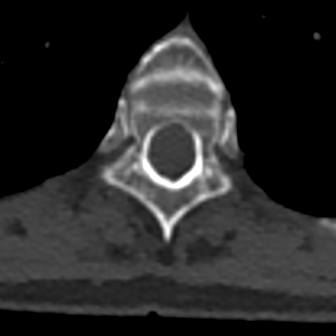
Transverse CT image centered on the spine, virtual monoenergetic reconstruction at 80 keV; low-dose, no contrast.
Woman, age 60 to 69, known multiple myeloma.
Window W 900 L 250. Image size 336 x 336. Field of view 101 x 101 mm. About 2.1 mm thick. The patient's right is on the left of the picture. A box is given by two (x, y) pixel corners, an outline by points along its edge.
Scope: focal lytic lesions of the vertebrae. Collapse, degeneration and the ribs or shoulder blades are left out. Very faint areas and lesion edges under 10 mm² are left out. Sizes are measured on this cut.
The slice lies in the thoracic spine.
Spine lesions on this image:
1.1 x 0.4 cm focal lytic lesion, outline (173, 46) (191, 49) (201, 59) (203, 66) (197, 66) (190, 57) (172, 55) (170, 49).
Summary: one focal lytic lesion.